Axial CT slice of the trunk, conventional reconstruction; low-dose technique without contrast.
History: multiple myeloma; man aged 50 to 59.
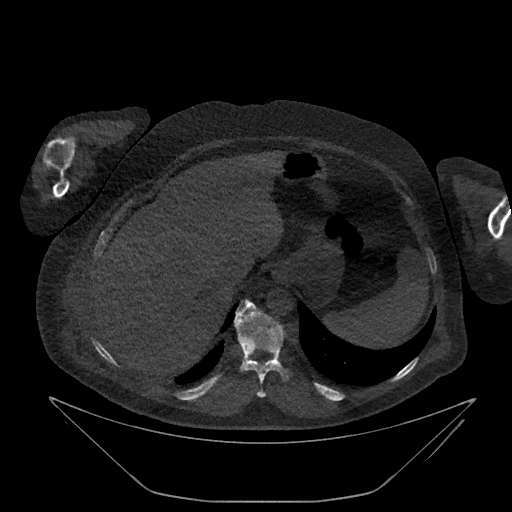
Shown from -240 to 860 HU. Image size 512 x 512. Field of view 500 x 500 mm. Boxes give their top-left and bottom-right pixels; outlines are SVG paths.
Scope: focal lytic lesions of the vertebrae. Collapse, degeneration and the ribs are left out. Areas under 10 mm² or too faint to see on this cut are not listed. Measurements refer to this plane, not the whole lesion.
The slice lies in the thoracic spine.
Level: T11.
T11 lies at x1=234 y1=300 x2=290 y2=396.
Findings:
No lytic lesion was outlined on this cut.